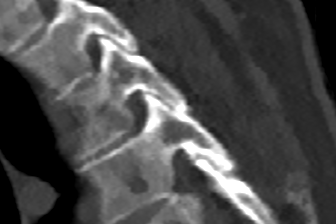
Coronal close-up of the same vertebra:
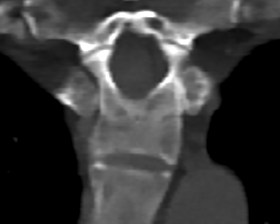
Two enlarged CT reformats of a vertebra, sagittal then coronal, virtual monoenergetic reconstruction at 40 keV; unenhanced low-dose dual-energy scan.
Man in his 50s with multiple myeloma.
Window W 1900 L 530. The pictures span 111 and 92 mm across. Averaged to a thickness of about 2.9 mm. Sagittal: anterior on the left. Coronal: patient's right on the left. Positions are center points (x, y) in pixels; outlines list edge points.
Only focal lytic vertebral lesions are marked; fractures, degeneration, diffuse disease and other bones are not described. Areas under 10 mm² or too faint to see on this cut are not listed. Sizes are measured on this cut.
Thoracic spine.
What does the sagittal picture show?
[{"label": "focal lytic lesion", "size": "4 x 3 mm", "location": "center (69, 76)"},
{"label": "focal lytic lesion", "size": "10 x 6 mm", "location": "center (115, 120)"},
{"label": "focal lytic lesion", "size": "8 x 6 mm", "location": "center (136, 182)"},
{"label": "focal lytic lesion", "size": "10 x 7 mm", "location": "center (178, 132)"}]
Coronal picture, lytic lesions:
[{"label": "focal lytic lesion", "size": "10 x 4 mm", "location": "center (116, 127)"}]
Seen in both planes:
The lesion at center (115, 120) (sagittal) is the one at center (116, 127) (coronal): 9 mm front to back, 10 mm side to side, 6 mm tall.